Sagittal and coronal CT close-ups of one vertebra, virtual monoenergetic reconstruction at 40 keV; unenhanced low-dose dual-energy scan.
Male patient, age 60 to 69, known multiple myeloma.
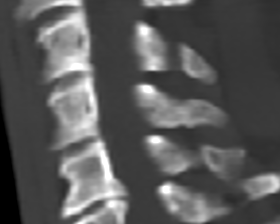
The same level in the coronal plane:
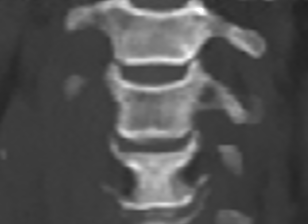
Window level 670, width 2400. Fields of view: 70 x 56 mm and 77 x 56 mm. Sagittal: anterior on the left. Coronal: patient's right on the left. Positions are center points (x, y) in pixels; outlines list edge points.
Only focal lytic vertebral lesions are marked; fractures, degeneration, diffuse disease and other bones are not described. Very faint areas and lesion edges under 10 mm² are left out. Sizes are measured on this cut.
Region: cervical spine.
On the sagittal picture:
No lytic lesion is recorded on this cut.
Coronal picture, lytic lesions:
No focal lytic lesion is marked on this image.